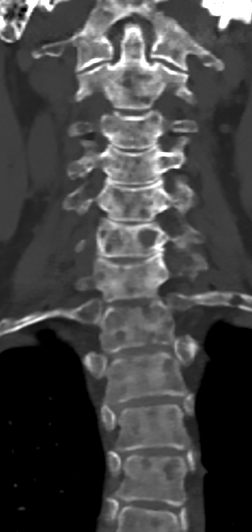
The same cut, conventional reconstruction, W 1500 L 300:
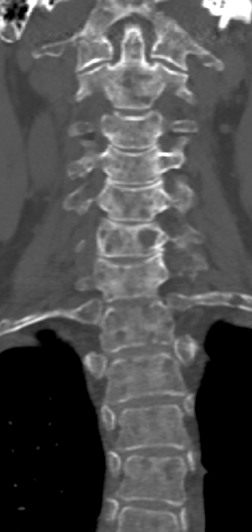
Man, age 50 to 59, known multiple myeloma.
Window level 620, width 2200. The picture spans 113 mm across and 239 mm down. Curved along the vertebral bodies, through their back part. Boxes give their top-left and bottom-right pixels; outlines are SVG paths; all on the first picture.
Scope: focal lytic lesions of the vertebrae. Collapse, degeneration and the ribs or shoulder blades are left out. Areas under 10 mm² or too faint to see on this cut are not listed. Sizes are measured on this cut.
First image: coronal CT reformat of the spine, virtual monoenergetic reconstruction at 40 keV; unenhanced low-dose dual-energy scan.
Levels shown: C1 to T5.
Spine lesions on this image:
17 by 7 mm focal osteolytic lesion, at x1=123 y1=72 x2=149 y2=102. Focal osteolytic lesion, 4 by 3 mm, at x1=140 y1=209 x2=148 y2=216. Focal osteolytic lesion, 8 by 7 mm, in 2 parts (size of the first), x1=139 y1=231 x2=156 y2=246 and x1=106 y1=232 x2=120 y2=250. 6 by 4 mm focal osteolytic lesion, at x1=142 y1=306 x2=150 y2=317. Focal osteolytic lesion, 14 by 5 mm, at x1=163 y1=360 x2=180 y2=388. Focal osteolytic lesion, 11 by 6 mm, at x1=118 y1=428 x2=139 y2=445. Focal osteolytic lesion, 9 by 6 mm, at x1=162 y1=460 x2=176 y2=478.
Summary: seven focal osteolytic lesions. Largest: 17 by 7 mm.